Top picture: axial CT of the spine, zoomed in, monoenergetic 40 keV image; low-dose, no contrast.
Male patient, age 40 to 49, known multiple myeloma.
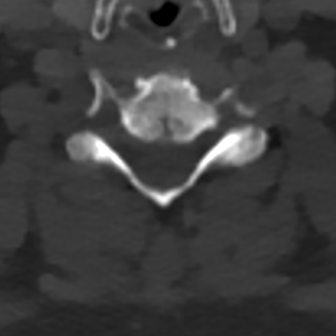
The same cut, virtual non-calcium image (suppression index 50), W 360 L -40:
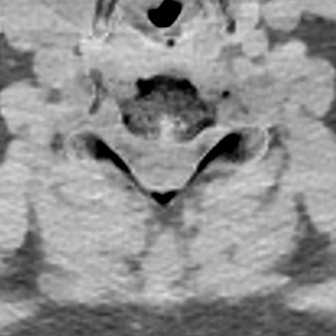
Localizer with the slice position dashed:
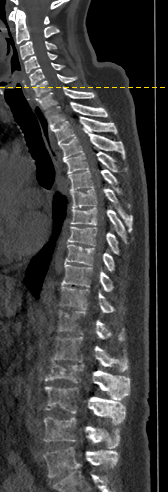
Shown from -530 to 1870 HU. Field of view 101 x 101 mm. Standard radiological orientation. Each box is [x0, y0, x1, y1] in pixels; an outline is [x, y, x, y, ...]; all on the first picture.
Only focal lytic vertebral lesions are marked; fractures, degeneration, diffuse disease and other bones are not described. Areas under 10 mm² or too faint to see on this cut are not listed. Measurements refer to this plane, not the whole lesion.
The slice cuts parts of C6 and C7.
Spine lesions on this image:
No focal lytic lesion is marked on this image.